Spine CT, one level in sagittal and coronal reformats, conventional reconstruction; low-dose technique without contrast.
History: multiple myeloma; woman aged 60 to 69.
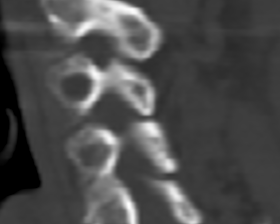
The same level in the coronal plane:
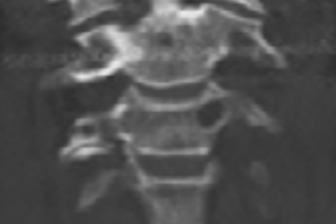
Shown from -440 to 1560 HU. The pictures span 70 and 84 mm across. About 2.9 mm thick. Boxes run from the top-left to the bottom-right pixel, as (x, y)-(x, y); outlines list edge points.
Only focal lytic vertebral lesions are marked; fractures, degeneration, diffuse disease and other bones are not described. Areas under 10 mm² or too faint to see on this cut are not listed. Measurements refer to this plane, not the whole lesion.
Cervical spine.
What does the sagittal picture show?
- Osteolytic lesion, 7 x 6 mm, at (61, 75)-(89, 100).
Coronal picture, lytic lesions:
Osteolytic lesion, 8 x 6 mm, at (196, 100)-(223, 126).
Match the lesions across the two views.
Sagittal (61, 75)-(89, 100) matches coronal (196, 100)-(223, 126); AP 7 mm, transverse 7 mm, craniocaudal 7 mm.